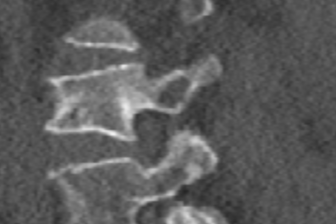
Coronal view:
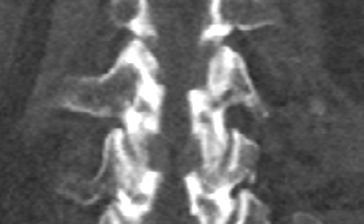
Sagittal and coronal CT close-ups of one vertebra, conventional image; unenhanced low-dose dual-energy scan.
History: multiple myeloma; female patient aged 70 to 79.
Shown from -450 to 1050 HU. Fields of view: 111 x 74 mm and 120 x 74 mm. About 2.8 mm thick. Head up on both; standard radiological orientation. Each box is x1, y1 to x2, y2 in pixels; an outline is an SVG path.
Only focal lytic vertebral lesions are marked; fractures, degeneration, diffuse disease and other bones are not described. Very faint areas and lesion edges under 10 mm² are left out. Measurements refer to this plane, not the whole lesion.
The pictures show the lumbar spine.
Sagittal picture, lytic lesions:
Focal lytic lesion, 1.2 x 0.6 cm, outline M183 77L188 79V84L184 91L177 93L176 102L171 105L160 102L158 97L169 84Z.
Focal lytic lesion, 0.5 x 0.3 cm, at x1=110 y1=197 x2=120 y2=212.
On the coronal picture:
- Focal lytic lesion, 2.0 x 0.7 cm, outline M132 74L135 77L129 89L105 96V100L109 103L104 102L98 105L95 96L93 104L90 101L84 103L80 99L86 93L90 94L95 87L109 83L117 75L121 83L125 79L129 81Z.
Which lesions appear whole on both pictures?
Sagittal x1=158 y1=77 x2=188 y2=105 matches coronal x1=80 y1=74 x2=135 y2=105; AP 10 mm, transverse 18 mm, craniocaudal 10 mm.